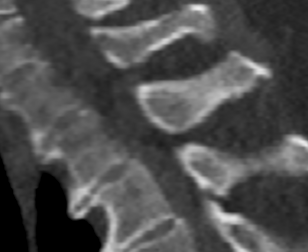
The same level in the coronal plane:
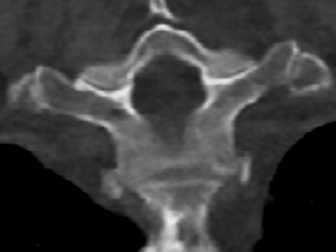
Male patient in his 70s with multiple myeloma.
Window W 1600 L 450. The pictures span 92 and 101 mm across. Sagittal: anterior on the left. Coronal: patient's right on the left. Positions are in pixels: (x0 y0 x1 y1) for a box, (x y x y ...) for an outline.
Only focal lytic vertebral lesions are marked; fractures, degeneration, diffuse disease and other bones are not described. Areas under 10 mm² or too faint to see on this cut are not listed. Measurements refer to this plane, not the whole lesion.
Spine CT, one level in sagittal and coronal reformats, standard (polyenergetic) image; non-contrast, dual-layer spectral CT.
Region: cervical and thoracic spine.
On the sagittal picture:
No focal lytic lesion is marked on this image.
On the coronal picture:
No focal lytic lesion is marked on this image.